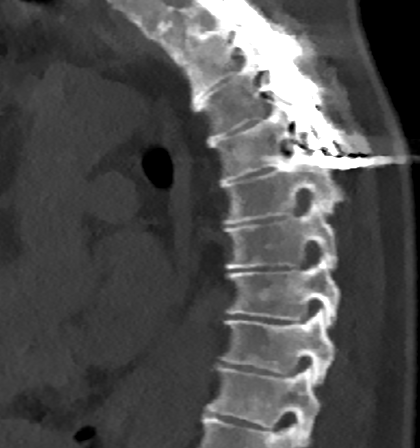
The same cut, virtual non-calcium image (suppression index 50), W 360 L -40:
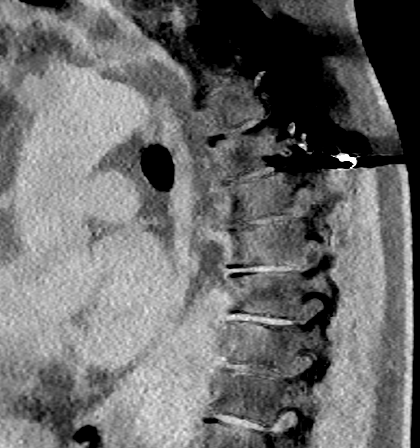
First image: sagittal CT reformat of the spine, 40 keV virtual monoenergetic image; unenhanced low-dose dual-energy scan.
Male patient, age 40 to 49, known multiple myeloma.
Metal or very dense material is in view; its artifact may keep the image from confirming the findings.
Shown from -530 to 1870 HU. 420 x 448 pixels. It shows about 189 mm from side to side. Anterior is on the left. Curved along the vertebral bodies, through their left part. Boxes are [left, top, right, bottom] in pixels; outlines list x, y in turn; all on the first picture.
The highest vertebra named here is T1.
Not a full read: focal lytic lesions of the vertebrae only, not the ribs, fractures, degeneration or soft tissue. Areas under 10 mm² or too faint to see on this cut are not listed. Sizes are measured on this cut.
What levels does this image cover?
Levels shown: T1 to T11.
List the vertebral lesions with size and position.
No lytic lesion was outlined on this cut.